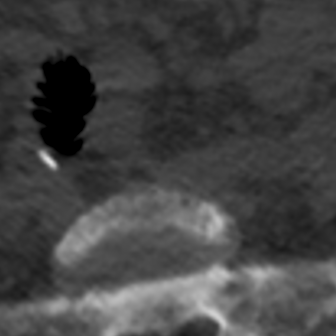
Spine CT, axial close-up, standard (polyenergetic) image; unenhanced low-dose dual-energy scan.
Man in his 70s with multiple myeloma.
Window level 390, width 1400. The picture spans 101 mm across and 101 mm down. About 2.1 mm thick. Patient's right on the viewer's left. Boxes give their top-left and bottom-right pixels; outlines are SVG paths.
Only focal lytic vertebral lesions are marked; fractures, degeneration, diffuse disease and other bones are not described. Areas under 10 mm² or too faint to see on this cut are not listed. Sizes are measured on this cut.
Lumbar spine.
The vertebra's cross-section is at x1=56 y1=186 x2=228 y2=263.
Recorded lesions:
No lytic lesion is recorded on this cut.